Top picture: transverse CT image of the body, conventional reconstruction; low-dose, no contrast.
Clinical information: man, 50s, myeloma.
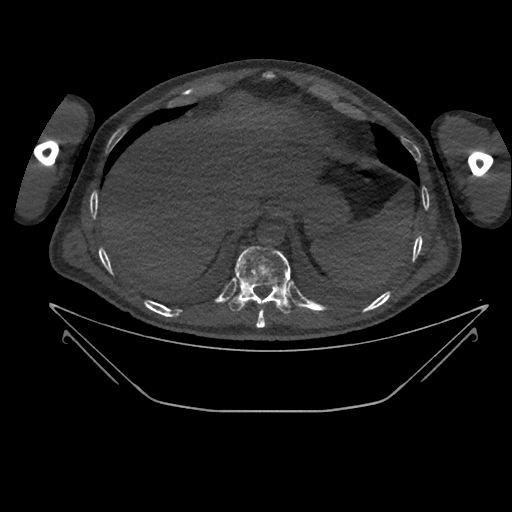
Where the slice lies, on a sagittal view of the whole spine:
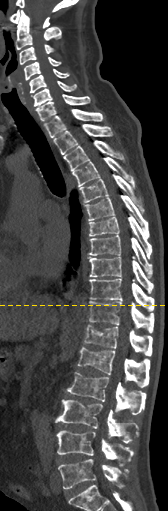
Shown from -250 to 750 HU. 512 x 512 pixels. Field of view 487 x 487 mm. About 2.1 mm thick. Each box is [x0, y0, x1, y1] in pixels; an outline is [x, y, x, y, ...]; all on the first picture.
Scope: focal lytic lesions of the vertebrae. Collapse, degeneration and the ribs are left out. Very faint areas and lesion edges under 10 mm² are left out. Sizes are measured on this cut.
The slice cuts parts of T10 and T11.
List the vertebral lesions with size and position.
Lytic lesion, 40 x 19 mm, seen as 3 separate areas, of which the first was measured, outline [257, 250, 269, 250, 269, 255, 275, 254, 279, 256, 283, 264, 286, 265, 286, 268, 283, 270, 284, 276, 279, 285, 279, 276, 272, 276, 271, 273, 277, 269, 275, 267, 274, 262, 263, 255, 256, 256, 258, 254, 256, 251], [245, 259, 259, 276] and [263, 278, 267, 281].